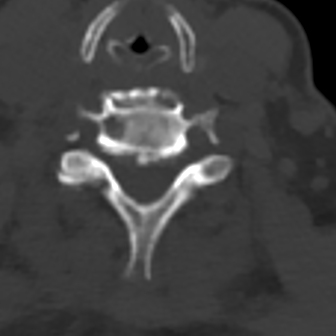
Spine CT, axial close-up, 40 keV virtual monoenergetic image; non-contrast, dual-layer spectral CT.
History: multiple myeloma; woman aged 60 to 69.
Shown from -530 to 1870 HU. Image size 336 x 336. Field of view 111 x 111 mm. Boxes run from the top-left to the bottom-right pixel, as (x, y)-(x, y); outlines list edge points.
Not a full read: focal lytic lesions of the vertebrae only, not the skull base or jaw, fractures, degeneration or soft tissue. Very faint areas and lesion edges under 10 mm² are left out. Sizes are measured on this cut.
Region: cervical spine.
Levels in the slice: C5, C6 and C7.
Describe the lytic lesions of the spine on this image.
[{"label": "focal osteolytic lesion", "size": "8 x 6 mm", "location": "(103, 117)-(123, 136)"}]